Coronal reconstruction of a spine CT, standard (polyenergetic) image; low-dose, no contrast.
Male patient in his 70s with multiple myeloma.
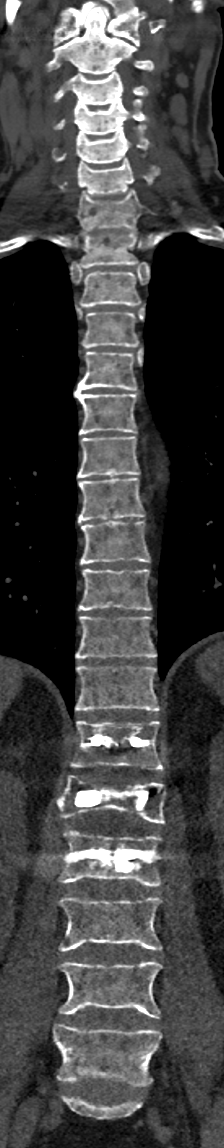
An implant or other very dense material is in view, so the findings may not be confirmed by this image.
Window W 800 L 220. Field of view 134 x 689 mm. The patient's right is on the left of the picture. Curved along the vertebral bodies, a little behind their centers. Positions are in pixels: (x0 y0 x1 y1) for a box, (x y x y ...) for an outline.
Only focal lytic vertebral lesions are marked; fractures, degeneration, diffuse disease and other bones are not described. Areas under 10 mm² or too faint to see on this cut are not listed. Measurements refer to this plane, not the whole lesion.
The image shows C1 to L5.
Spine lesions on this image:
| Finding | Size | Location |
|---|---|---|
| osteolytic lesion | 9 x 5 mm | (86 204 96 215) |
| osteolytic lesion | 4 x 3 mm | (104 239 109 244) |
| osteolytic lesion | 4 x 3 mm | (126 328 131 334) |
| osteolytic lesion | 5 x 3 mm | (94 415 99 422) |
| osteolytic lesion | 7 x 4 mm | (85 442 92 452) |
| osteolytic lesion | 5 x 3 mm | (104 487 109 494) |
| osteolytic lesion | 4 x 4 mm | (115 501 121 507) |
| osteolytic lesion | 6 x 4 mm | (128 496 134 505) |
| osteolytic lesion | 6 x 4 mm | (89 543 96 552) |
| osteolytic lesion | 5 x 3 mm | (135 578 140 585) |
| osteolytic lesion | 8 x 6 mm | in 2 parts (size of the first), (135 918 145 928) and (133 905 139 914) |